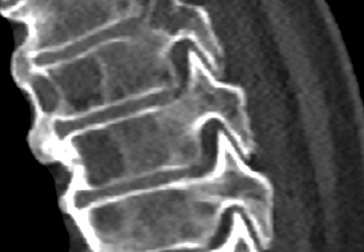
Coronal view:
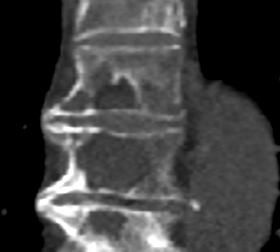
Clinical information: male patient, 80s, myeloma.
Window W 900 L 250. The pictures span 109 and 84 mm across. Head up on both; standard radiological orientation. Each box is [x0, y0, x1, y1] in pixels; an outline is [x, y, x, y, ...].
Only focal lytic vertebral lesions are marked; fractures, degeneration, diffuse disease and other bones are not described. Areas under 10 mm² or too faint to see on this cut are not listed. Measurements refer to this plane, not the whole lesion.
Two enlarged CT reformats of a vertebra, sagittal then coronal, standard (polyenergetic) image; low-dose technique without contrast.
Thoracic spine.
Centered on T8. Neighbors in view: T6, T7, T9 and T10.
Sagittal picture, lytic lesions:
- 10 mm osteolytic lesion, outline [39, 78, 46, 79, 54, 87, 54, 105, 50, 110, 43, 107, 35, 90, 35, 82].
- 16 mm osteolytic lesion, outline [84, 58, 92, 58, 99, 68, 99, 100, 89, 102, 84, 109, 75, 110, 68, 99, 68, 91, 57, 77, 69, 64].
- 6 mm osteolytic lesion, at [153, 70, 171, 80].
- 17 mm osteolytic lesion, outline [91, 132, 104, 133, 122, 155, 122, 170, 119, 175, 100, 184, 88, 182, 87, 166, 78, 144, 79, 136].
- 9 mm osteolytic lesion, outline [104, 206, 115, 206, 119, 211, 122, 217, 116, 228, 103, 229, 97, 223, 94, 213].
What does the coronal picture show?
- 22 mm osteolytic lesion, outline [98, 67, 107, 68, 113, 85, 121, 79, 130, 84, 137, 97, 135, 107, 97, 108, 89, 103, 81, 110, 64, 108, 81, 91, 89, 96, 93, 94, 89, 77].
- 6 mm osteolytic lesion, at [159, 55, 176, 72].
- 23 mm osteolytic lesion, outline [102, 132, 141, 140, 150, 159, 149, 174, 130, 188, 91, 187, 86, 181, 86, 171, 76, 161, 76, 151].
- 11 mm osteolytic lesion, outline [94, 211, 115, 211, 121, 214, 124, 217, 124, 224, 120, 234, 117, 237, 99, 234, 89, 223, 89, 215].
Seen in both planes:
The lesion at [57, 58, 99, 110] (sagittal) is the one at [64, 67, 137, 110] (coronal): 13 mm front to back, 22 mm side to side, 16 mm tall.
Sagittal [78, 132, 122, 184] matches coronal [76, 132, 150, 190]; AP 13 mm, transverse 22 mm, craniocaudal 18 mm.
Sagittal [94, 206, 122, 229] matches coronal [89, 211, 124, 237]; AP 8 mm, transverse 11 mm, craniocaudal 8 mm.